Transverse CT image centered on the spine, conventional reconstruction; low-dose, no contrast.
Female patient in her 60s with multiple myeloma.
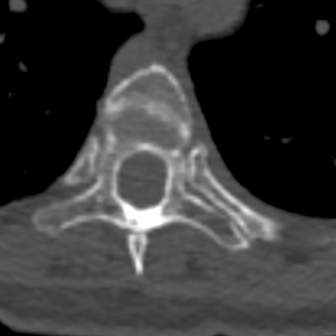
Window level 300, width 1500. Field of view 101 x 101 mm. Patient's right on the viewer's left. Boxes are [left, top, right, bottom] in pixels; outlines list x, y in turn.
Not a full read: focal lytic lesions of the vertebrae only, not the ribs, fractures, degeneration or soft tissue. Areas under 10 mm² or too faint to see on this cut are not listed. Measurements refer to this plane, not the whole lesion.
Region: thoracic spine.
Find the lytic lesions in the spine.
No focal lytic lesion is marked on this image.